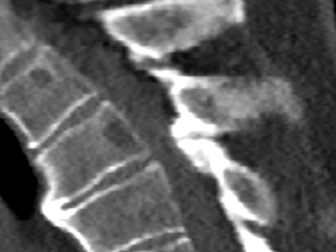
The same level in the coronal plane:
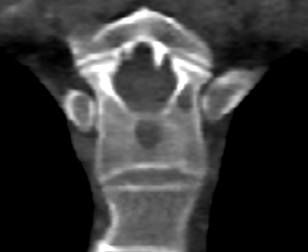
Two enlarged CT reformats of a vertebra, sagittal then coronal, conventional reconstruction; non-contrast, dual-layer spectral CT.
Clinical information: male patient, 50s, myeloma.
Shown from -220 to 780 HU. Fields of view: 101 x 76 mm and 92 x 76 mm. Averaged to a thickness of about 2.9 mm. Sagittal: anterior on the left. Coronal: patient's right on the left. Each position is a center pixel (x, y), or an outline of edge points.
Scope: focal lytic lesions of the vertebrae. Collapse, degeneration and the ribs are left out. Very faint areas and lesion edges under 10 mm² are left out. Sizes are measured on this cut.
Thoracic spine.
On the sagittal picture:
Osteolytic lesion, 6 x 5 mm, at center (40, 78). 10 x 6 mm osteolytic lesion, at center (120, 134).
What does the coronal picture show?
9 x 7 mm osteolytic lesion, at center (147, 135). 5 x 4 mm osteolytic lesion, at center (183, 101).
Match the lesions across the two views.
Sagittal center (120, 134) matches coronal center (147, 135).